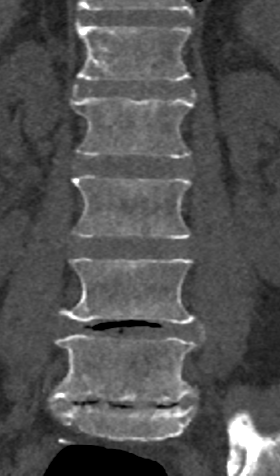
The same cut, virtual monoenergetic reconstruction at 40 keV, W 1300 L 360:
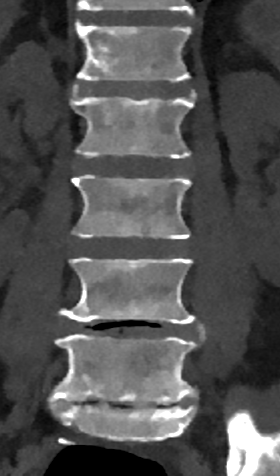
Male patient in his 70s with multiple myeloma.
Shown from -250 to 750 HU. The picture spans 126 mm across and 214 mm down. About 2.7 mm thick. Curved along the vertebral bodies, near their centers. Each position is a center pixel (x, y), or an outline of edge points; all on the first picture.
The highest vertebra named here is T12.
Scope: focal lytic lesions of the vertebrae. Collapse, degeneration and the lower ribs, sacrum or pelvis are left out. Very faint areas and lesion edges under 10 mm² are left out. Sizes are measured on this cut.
First image: coronal reconstruction of a spine CT, conventional image; non-contrast, dual-layer spectral CT.
The image shows T12 to L5.
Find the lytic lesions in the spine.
No focal lytic lesion is marked on this image.